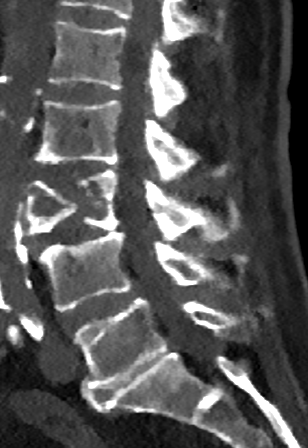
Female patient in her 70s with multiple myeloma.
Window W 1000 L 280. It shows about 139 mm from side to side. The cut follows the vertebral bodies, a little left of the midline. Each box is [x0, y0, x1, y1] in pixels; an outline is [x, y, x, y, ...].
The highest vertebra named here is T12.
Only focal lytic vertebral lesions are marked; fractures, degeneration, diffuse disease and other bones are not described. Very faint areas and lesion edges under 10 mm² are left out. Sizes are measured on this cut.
Sagittal reconstruction of a spine CT, virtual monoenergetic reconstruction at 40 keV; low-dose, no contrast.
The image shows T12 to L5.
Spine lesions on this image:
Focal osteolytic lesion, 30 by 17 mm, in 2 parts (size of the first), outline [48, 181, 72, 181, 78, 188, 84, 188, 87, 196, 93, 195, 88, 189, 91, 181, 94, 181, 96, 188, 101, 192, 100, 197, 102, 198, 96, 202, 106, 213, 105, 216, 102, 219, 90, 216, 70, 217, 78, 210, 77, 204, 66, 199, 57, 189, 49, 186, 47, 184] and outline [35, 186, 42, 191, 43, 196, 53, 197, 59, 204, 64, 206, 51, 215, 39, 215, 37, 212, 33, 211, 32, 207, 37, 196, 32, 194, 30, 189].
Summary: one focal osteolytic lesion.